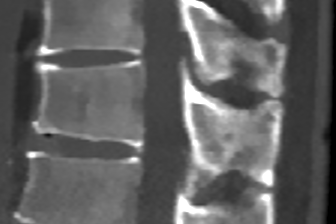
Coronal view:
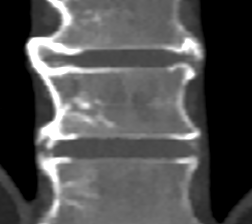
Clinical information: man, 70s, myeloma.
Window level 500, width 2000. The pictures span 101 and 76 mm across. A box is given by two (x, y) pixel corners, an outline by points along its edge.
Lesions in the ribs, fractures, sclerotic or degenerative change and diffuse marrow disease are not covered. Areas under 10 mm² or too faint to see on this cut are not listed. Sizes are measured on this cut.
Sagittal and coronal CT close-ups of one vertebra, monoenergetic 40 keV image; low-dose, no contrast.
Thoracic spine.
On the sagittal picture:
0.7 x 0.4 cm osteolytic lesion, at (75, 92)-(88, 113).
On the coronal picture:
Osteolytic lesion, 0.5 x 0.4 cm, at (111, 88)-(127, 100). 0.8 x 0.7 cm osteolytic lesion, at (132, 90)-(154, 112).
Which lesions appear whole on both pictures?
The lesion at (75, 92)-(88, 113) (sagittal) is the one at (132, 90)-(154, 112) (coronal): 4 mm front to back, 7 mm side to side, 7 mm tall.